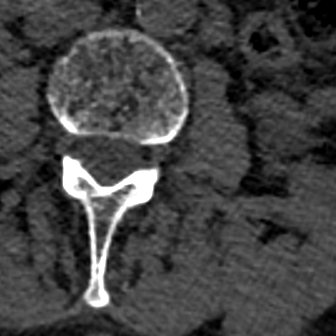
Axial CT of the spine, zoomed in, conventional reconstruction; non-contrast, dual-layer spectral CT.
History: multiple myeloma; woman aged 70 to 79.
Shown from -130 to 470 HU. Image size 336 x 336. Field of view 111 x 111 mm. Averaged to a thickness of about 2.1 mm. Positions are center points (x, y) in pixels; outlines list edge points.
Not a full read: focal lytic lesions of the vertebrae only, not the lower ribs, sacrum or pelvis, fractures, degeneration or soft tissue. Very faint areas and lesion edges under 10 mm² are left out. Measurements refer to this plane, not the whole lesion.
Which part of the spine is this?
Lumbar spine.
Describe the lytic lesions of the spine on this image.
- 6 by 4 mm lytic lesion, at center (75, 109).
- 6 by 3 mm lytic lesion, at center (100, 230).
- 6 by 5 mm lytic lesion, at center (129, 105).